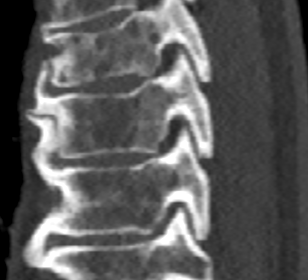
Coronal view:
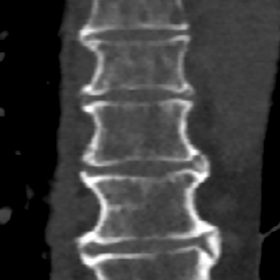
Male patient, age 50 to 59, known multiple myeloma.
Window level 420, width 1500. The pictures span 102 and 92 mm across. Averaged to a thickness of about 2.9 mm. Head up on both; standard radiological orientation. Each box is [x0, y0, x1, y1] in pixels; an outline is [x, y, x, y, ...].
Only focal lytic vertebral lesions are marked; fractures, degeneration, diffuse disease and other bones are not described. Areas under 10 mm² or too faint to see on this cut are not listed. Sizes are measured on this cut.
Two enlarged CT reformats of a vertebra, sagittal then coronal, conventional image; low-dose, no contrast.
Region: thoracic spine.
Centered on T8. Also in view: T6, T7, T9 and T10.
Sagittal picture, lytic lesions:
| Label | Size on this cut | Position |
|---|---|---|
| focal lytic lesion | partly shown | [75, 0, 114, 12] |
| focal lytic lesion | 7 by 4 mm | [95, 60, 111, 75] |
| focal lytic lesion | 4 by 3 mm | [127, 24, 137, 35] |
| focal lytic lesion | 23 by 17 mm | in 2 parts (size of the first), outline [97, 98, 139, 100, 137, 107, 131, 112, 126, 128, 134, 136, 128, 146, 96, 146, 90, 129, 83, 134, 78, 133, 78, 126, 89, 128, 92, 121, 86, 117, 75, 118, 75, 101, 81, 100, 88, 108] and [72, 136, 88, 150] |
| focal lytic lesion | 26 by 14 mm | in 2 parts (size of the first), [90, 184, 160, 226] and [81, 173, 121, 196] |
| focal lytic lesion | partly shown | in 2 parts, outline [93, 251, 113, 252, 105, 257, 111, 260, 109, 264, 112, 267, 119, 268, 119, 270, 107, 272, 105, 279, 95, 279, 95, 274, 84, 261, 78, 258] and outline [125, 251, 130, 251, 137, 257, 138, 263, 132, 268, 139, 272, 150, 259, 155, 259, 160, 267, 144, 279, 132, 279, 127, 275, 125, 266, 121, 264, 118, 257] |
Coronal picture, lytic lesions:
| Label | Size on this cut | Position |
|---|---|---|
| focal lytic lesion | 5 by 4 mm | [170, 10, 183, 23] |
| focal lytic lesion | 6 by 5 mm | [102, 44, 117, 61] |
| focal lytic lesion | 10 by 5 mm | [155, 52, 169, 83] |
| focal lytic lesion | 27 by 16 mm | in 2 parts (size of the first), outline [145, 101, 156, 101, 160, 107, 160, 124, 166, 129, 173, 126, 177, 131, 176, 147, 171, 154, 143, 149, 146, 138, 131, 129, 103, 125, 104, 108, 113, 106, 131, 112, 139, 106, 146, 106] and [103, 134, 131, 158] |
| focal lytic lesion | 21 by 16 mm | [129, 183, 188, 236] |
| focal lytic lesion | partly shown | [106, 253, 194, 279] |